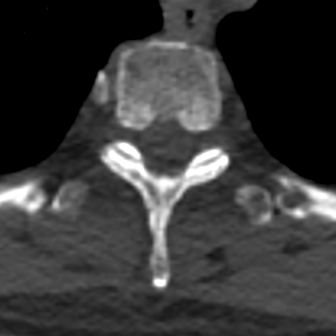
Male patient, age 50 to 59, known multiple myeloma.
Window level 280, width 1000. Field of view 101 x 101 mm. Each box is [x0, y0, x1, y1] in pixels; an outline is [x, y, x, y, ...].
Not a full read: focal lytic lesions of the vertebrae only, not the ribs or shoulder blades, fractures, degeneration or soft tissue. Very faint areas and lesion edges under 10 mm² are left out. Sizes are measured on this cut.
Transverse CT image centered on the spine, conventional image; low-dose, no contrast.
The slice lies in the thoracic spine.
The vertebra's cross-section is at [101, 40, 227, 285].
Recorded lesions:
Lytic lesion, 0.5 x 0.3 cm, at [127, 62, 139, 77].